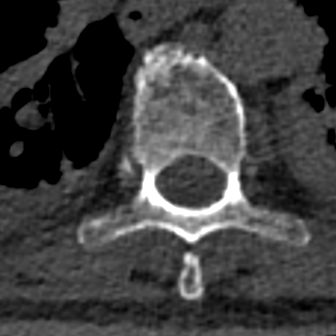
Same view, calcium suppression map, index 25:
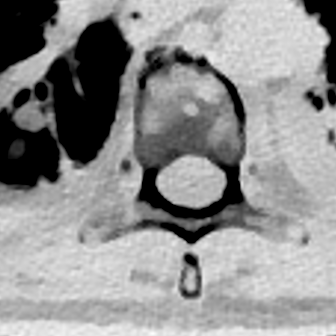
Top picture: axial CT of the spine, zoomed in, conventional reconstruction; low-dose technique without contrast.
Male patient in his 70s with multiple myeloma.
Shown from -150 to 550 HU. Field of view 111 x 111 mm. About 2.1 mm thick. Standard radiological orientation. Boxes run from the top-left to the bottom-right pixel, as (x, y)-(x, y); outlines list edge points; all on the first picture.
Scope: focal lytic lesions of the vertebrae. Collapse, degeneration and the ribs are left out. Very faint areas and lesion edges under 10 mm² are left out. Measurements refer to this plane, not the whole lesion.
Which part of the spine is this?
Region: thoracic spine.
Vertebra: (80, 48)-(307, 244).
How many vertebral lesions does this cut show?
One focal osteolytic lesion.
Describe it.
- 2.5 x 1.1 cm focal osteolytic lesion, in 2 parts (size of the first), outline (173, 66) (182, 66) (194, 72) (201, 79) (212, 75) (223, 86) (223, 97) (210, 102) (198, 96) (195, 90) (185, 82) (176, 91) (169, 92) (164, 97) (152, 97) (154, 88) (150, 83) (156, 81) (161, 86) (167, 86) (172, 78) and (184, 104)-(195, 115).